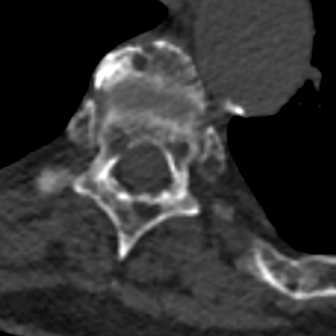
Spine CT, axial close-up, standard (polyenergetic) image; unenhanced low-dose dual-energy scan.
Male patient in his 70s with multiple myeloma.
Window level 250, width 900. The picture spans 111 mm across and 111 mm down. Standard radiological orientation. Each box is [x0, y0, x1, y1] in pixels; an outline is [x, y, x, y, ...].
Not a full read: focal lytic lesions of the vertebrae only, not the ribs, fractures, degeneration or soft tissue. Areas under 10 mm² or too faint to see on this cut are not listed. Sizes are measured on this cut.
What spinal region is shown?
Region: thoracic spine.
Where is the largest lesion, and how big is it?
0.9 x 0.6 cm lytic lesion, at [109, 127, 129, 153]; attenuation near 10 HU.
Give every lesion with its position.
- 0.9 x 0.6 cm lytic lesion, at [109, 127, 129, 153]; attenuation near 10 HU.
- 0.6 x 0.5 cm lytic lesion, at [171, 142, 188, 156].